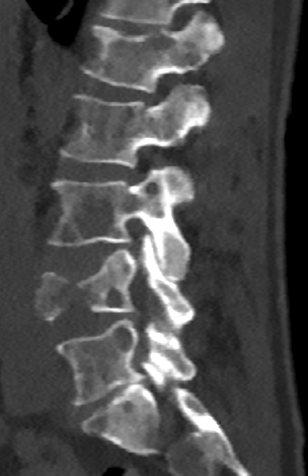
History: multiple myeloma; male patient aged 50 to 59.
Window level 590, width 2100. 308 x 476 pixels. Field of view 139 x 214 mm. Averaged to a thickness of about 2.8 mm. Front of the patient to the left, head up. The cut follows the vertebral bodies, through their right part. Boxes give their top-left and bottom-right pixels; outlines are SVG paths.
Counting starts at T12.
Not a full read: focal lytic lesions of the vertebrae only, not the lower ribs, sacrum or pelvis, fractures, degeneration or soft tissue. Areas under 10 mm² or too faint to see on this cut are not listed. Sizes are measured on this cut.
Sagittal reconstruction of a spine CT, 40 keV virtual monoenergetic image; non-contrast, dual-layer spectral CT.
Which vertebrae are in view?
Vertebrae in view: T12 to L5.
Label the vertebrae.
T12: x1=102 y1=0 x2=210 y2=23
L1: x1=83 y1=14 x2=219 y2=92
L2: x1=61 y1=85 x2=205 y2=201
L3: x1=48 y1=166 x2=189 y2=280
L4: x1=36 y1=235 x2=193 y2=340
L5: x1=56 y1=321 x2=195 y2=405
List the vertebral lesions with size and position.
1.3 x 0.8 cm focal osteolytic lesion, at x1=145 y1=33 x2=174 y2=50.
0.9 x 0.6 cm focal osteolytic lesion, at x1=91 y1=122 x2=105 y2=137.
0.7 x 0.6 cm focal osteolytic lesion, at x1=119 y1=107 x2=133 y2=122.
2.2 x 1.8 cm focal osteolytic lesion, in 2 parts (size of the first), outline M86 195H93L98 199L106 196L109 198L113 207L112 230H108L102 235L85 238L75 228L77 223L73 219L79 214L83 197Z and x1=61 y1=225 x2=76 y2=241.
2.3 x 1.2 cm focal osteolytic lesion, at x1=42 y1=284 x2=90 y2=310.
1.0 x 0.8 cm focal osteolytic lesion, at x1=104 y1=287 x2=123 y2=307.
0.5 x 0.4 cm focal osteolytic lesion, at x1=84 y1=364 x2=92 y2=373.
1.2 x 0.7 cm focal osteolytic lesion, at x1=114 y1=326 x2=131 y2=351.